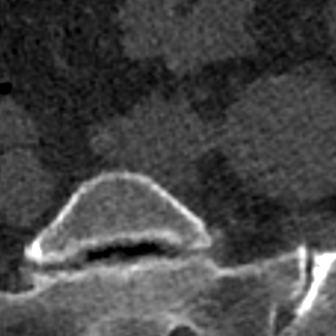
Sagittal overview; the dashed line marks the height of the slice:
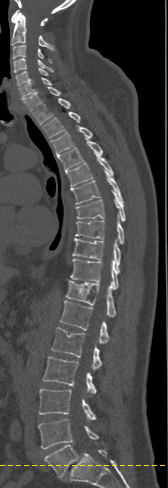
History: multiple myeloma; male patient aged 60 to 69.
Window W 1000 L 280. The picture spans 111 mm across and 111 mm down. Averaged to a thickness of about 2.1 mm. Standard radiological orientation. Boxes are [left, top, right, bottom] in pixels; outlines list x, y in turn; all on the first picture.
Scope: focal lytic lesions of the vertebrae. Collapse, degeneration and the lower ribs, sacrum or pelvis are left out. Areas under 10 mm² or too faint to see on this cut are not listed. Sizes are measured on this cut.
Top picture: transverse CT image centered on the spine, standard (polyenergetic) image; unenhanced low-dose dual-energy scan.
This is L5.
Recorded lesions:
No lytic lesion was outlined on this cut.